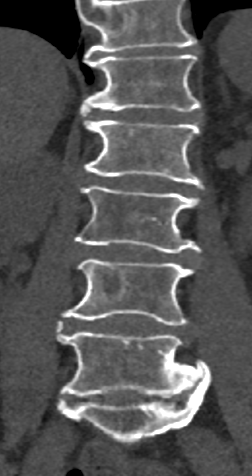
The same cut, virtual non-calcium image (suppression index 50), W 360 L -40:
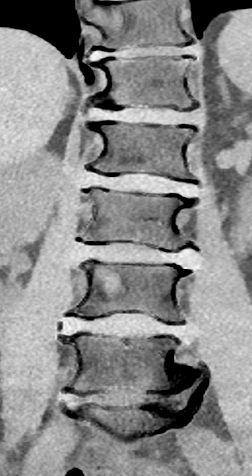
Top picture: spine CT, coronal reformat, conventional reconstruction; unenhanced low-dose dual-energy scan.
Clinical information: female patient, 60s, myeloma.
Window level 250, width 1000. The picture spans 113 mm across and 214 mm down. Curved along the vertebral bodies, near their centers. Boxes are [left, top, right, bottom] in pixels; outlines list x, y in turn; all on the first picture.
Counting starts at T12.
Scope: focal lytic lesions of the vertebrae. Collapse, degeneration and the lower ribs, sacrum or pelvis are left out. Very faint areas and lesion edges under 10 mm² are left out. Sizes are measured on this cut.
Vertebrae in view: T12 to L5.
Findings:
Partly shown osteolytic lesion, outline [80, 0, 89, 0, 90, 7, 98, 7, 106, 14, 112, 14, 112, 7, 114, 7, 122, 16, 122, 22, 118, 29, 111, 29, 113, 26, 109, 22, 111, 20, 110, 17, 104, 22, 94, 22, 90, 20, 84, 14, 84, 8, 81, 5]. 1.4 x 0.9 cm osteolytic lesion, at [98, 270, 120, 297].
Total: two osteolytic lesions.